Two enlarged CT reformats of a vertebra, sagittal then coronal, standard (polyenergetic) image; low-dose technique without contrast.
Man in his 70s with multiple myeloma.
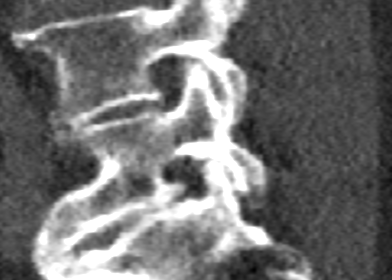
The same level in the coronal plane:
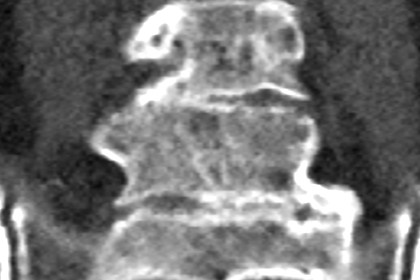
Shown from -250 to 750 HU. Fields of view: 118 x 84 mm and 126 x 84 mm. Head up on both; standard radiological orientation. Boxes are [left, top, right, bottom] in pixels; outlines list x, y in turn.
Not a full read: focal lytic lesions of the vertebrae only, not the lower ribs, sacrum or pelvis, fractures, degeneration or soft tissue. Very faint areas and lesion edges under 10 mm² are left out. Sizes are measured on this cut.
Lumbar spine.
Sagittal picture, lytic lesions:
Focal lytic lesion, 0.6 x 0.4 cm, at [132, 178, 149, 191].
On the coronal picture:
Focal lytic lesion, 0.8 x 0.4 cm, at [213, 43, 228, 66].
Focal lytic lesion, 0.9 x 0.7 cm, at [190, 111, 218, 135].
Focal lytic lesion, 0.6 x 0.4 cm, at [269, 173, 287, 186].
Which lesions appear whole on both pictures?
Sagittal [132, 178, 149, 191] matches coronal [269, 173, 287, 186]; AP 5 mm, transverse 6 mm, craniocaudal 4 mm.